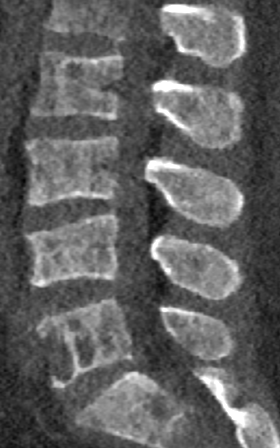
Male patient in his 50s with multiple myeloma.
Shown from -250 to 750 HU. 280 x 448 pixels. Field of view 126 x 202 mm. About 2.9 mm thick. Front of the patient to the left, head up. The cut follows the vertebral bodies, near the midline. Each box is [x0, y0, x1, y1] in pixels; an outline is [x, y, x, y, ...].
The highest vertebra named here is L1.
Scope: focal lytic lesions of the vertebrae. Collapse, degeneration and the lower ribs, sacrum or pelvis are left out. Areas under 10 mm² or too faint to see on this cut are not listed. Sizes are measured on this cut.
Spine CT, sagittal reformat, conventional image; unenhanced low-dose dual-energy scan.
Levels shown: L1 to L5.
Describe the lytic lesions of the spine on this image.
- 8 by 6 mm osteolytic lesion, at [65, 60, 81, 78]; attenuation near 80 HU.
- 21 by 10 mm osteolytic lesion, in 2 parts (size of the first), [45, 339, 70, 379] and [78, 339, 93, 365]; attenuation near 50 HU.
- 6 by 3 mm osteolytic lesion, at [99, 336, 111, 343].